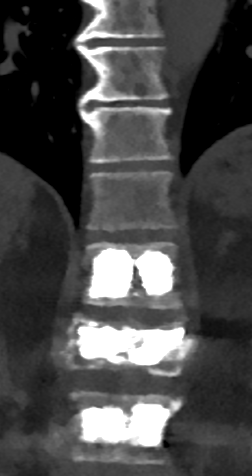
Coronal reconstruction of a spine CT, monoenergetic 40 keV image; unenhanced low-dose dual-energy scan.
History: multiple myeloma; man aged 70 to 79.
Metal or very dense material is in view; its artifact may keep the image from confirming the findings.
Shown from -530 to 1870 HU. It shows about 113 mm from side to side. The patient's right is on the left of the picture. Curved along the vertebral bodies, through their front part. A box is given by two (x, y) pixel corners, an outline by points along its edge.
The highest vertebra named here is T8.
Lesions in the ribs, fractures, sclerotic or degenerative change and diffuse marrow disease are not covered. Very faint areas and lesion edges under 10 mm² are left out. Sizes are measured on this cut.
Levels shown: T8 to L2.
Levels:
T8: (77, 0)-(160, 41); T9: (77, 46)-(167, 103); T10: (81, 107)-(171, 162); T11: (88, 172)-(174, 228); T12: (84, 243)-(180, 307); L1: (66, 319)-(193, 375); L2: (70, 392)-(180, 463)
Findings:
Focal osteolytic lesion, 7 mm, at (133, 83)-(147, 95).
Summary: one focal osteolytic lesion.